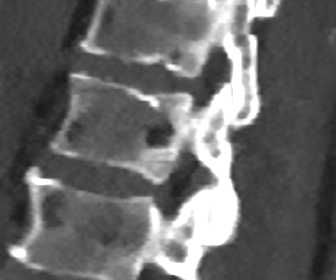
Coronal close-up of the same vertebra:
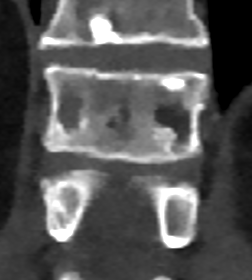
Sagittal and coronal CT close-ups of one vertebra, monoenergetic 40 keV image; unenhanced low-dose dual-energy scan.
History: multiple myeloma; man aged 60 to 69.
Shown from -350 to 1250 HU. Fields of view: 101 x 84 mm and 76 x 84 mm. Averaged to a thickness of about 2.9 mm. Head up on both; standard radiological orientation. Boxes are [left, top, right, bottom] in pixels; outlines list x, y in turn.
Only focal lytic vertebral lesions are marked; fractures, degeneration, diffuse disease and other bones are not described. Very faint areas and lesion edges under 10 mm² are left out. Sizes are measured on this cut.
Thoracic and lumbar spine.
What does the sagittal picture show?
6 x 4 mm focal lytic lesion, at [67, 123, 83, 139].
9 x 6 mm focal lytic lesion, at [146, 121, 171, 146].
6 x 4 mm focal lytic lesion, at [42, 211, 60, 228].
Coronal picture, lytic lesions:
12 x 7 mm focal lytic lesion, at [57, 87, 82, 127].
13 x 8 mm focal lytic lesion, at [154, 104, 189, 141].
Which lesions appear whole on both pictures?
Sagittal [146, 121, 171, 146] matches coronal [154, 104, 189, 141]; AP 8 mm, transverse 11 mm, craniocaudal 11 mm.